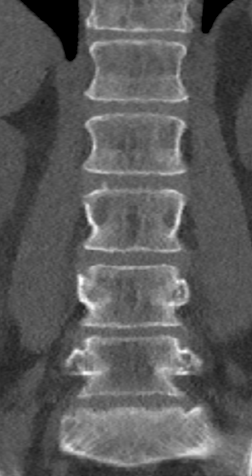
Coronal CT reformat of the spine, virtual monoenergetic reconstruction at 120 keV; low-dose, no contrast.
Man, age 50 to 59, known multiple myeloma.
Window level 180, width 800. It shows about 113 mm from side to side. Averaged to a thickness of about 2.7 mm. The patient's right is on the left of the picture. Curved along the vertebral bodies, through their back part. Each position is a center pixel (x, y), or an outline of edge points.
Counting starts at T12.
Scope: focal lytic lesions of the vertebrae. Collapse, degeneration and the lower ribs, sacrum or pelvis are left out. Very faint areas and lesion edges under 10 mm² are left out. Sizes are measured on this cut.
The image shows T12 to L5.
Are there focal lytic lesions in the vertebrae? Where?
[{"label": "osteolytic lesion", "size": "5 x 4 mm", "location": "center (122, 21)"},
{"label": "osteolytic lesion", "size": "partly visible", "location": "center (138, 3)"},
{"label": "osteolytic lesion", "size": "11 x 6 mm", "location": "center (100, 212)"},
{"label": "osteolytic lesion", "size": "26 x 20 mm", "location": "outline (123, 346) (128, 350) (143, 349) (147, 357) (143, 360) (153, 367) (153, 372) (149, 376) (151, 381) (147, 383) (151, 386) (150, 389) (120, 390) (118, 386) (112, 386) (109, 377) (115, 367) (111, 359) (113, 355) (109, 350)"}]